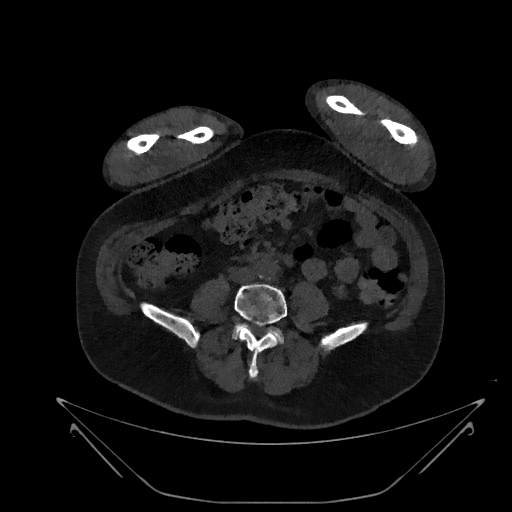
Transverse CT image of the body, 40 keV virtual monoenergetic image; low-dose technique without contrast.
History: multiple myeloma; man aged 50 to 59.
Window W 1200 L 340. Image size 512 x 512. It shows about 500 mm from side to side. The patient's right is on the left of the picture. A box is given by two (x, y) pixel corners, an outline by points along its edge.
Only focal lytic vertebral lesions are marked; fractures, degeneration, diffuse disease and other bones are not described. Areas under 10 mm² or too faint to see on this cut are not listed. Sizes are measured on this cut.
Region: lumbar spine.
Levels in the slice: L4 and L5.
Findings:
0.6 x 0.4 cm focal lytic lesion, at (243, 289)-(248, 293).
1.5 x 0.6 cm focal lytic lesion, at (253, 316)-(267, 321).
1.4 x 0.8 cm focal lytic lesion, in 2 parts (size of the first), (267, 290)-(276, 301) and (277, 306)-(282, 313).